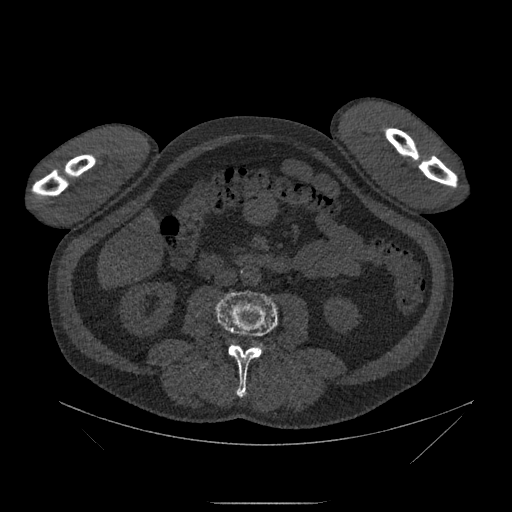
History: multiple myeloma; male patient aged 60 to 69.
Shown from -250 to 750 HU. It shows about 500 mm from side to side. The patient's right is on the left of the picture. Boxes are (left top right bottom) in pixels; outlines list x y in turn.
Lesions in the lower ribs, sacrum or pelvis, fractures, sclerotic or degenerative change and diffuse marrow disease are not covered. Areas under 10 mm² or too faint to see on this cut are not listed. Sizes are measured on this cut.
Axial CT slice of the trunk, standard (polyenergetic) image; unenhanced low-dose dual-energy scan.
Lumbar spine.
This is L3.
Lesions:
18 x 10 mm lytic lesion, in 4 parts (size of the first), (264 305 274 321), (246 296 252 302), (261 325 266 331) and (227 300 230 306).
Total: one lytic lesion.